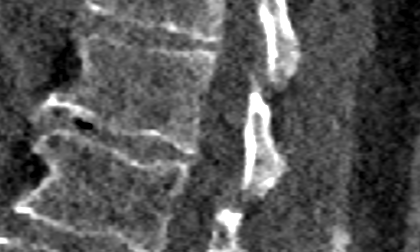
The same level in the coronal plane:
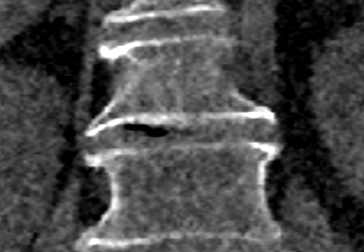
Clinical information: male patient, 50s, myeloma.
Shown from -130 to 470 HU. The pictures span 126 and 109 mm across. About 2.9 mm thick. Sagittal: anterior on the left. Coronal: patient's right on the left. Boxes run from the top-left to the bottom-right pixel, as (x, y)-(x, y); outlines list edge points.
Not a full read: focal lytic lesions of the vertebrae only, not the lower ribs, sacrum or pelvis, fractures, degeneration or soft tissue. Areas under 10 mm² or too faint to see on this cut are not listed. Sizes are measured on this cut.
Spine CT, one level in sagittal and coronal reformats, standard (polyenergetic) image; unenhanced low-dose dual-energy scan.
Region: thoracic and lumbar spine.
Centered on L1. Also in view: T12, L2 and L3.
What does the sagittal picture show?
No focal lytic lesion is marked on this image.
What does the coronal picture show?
No lytic lesion is recorded on this cut.